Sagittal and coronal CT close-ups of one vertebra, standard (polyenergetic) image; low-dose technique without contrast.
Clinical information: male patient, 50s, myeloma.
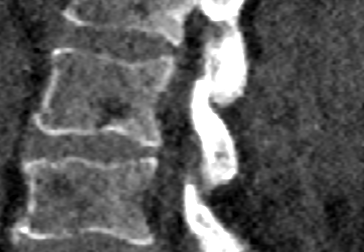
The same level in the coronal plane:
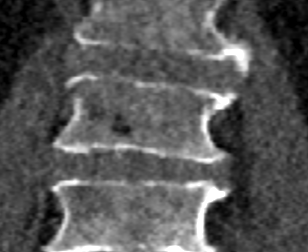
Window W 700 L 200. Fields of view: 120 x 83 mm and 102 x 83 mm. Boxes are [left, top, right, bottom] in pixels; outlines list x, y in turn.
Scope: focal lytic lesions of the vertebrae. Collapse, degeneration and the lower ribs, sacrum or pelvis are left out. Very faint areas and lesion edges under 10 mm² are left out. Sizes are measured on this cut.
Lumbar spine.
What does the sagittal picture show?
1.0 x 0.7 cm focal osteolytic lesion, outline [110, 98, 130, 104, 130, 110, 125, 117, 107, 117, 105, 110, 99, 104]. 1.0 x 0.7 cm focal osteolytic lesion, outline [55, 174, 65, 177, 63, 180, 74, 189, 71, 194, 67, 196, 52, 194, 46, 188].
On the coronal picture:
0.8 x 0.6 cm focal osteolytic lesion, at [111, 115, 129, 136]. 1.4 x 1.2 cm focal osteolytic lesion, outline [71, 186, 95, 187, 105, 198, 105, 206, 101, 207, 98, 212, 93, 212, 89, 220, 75, 221, 71, 209, 73, 205, 68, 195, 68, 189].
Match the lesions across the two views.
Sagittal [99, 98, 130, 118] matches coronal [111, 115, 129, 136]; AP 10 mm, transverse 6 mm, craniocaudal 7 mm.